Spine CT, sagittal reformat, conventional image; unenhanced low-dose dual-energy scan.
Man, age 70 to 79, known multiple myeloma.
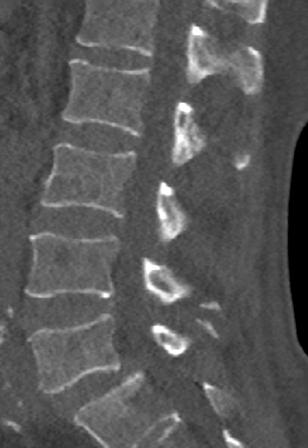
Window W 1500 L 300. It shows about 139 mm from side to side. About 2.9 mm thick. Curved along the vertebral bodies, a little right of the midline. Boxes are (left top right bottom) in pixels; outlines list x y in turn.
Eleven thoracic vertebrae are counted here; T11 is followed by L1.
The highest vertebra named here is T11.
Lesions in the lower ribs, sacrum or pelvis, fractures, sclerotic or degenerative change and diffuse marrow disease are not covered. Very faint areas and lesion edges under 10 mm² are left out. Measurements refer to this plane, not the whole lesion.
The image shows T11 to L5.
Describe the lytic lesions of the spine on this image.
No focal lytic lesion is marked on this image.